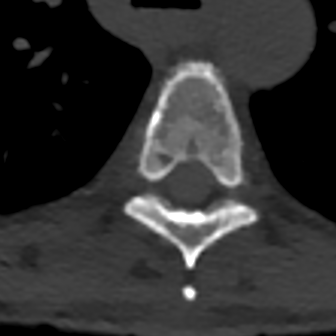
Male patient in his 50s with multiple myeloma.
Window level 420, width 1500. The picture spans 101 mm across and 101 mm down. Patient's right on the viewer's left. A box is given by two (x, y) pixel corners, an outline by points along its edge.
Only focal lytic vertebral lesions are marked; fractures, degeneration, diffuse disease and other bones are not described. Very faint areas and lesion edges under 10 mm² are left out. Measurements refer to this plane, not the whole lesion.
Transverse CT image centered on the spine, virtual monoenergetic reconstruction at 40 keV; low-dose technique without contrast.
Region: thoracic spine.
The vertebra's cross-section is at (125, 63)-(258, 266).
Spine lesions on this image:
No lytic lesion is recorded on this cut.